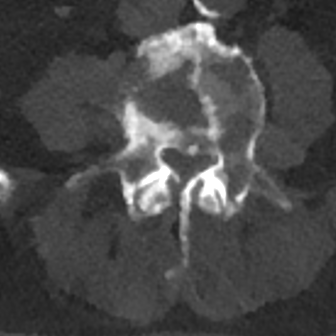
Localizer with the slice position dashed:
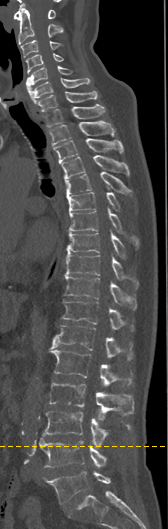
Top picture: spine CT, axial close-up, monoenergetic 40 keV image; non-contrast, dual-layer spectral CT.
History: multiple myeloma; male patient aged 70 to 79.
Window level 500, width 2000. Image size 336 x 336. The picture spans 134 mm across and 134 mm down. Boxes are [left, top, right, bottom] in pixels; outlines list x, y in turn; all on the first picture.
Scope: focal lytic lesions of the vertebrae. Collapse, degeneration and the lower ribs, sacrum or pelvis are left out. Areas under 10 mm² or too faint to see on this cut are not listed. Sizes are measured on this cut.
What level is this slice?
The slice cuts parts of L3 and L4.
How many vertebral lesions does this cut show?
Three lytic lesions.
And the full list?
Lytic lesion, 5 x 3 mm, at [131, 160, 138, 173].
Lytic lesion, 6 x 3 mm, at [182, 60, 190, 73].
Lytic lesion, 17 x 12 mm, seen as 2 separate areas, of which the first was measured, [219, 111, 253, 152] and [209, 58, 249, 93].